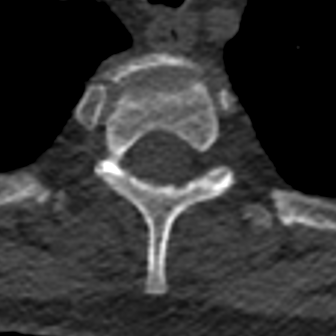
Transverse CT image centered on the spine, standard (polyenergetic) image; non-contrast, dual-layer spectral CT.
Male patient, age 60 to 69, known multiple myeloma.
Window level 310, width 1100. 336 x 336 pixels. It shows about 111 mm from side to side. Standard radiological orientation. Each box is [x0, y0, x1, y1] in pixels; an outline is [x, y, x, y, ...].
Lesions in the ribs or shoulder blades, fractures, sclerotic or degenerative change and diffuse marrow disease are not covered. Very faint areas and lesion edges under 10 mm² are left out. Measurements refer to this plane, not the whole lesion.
Region: thoracic spine.
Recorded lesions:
No focal lytic lesion is marked on this image.